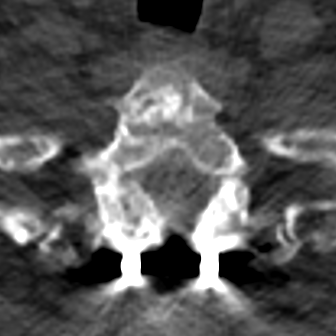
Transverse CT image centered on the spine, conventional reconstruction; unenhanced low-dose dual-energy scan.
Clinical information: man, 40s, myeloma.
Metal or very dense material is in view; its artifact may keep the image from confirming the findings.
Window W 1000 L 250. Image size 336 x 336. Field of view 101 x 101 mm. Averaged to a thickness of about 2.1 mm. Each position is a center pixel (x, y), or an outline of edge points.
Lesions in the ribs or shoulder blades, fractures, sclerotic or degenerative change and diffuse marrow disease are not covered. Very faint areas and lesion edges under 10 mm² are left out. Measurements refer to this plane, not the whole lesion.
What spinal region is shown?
Region: cervical and thoracic spine.
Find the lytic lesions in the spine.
No lytic lesion was outlined on this cut.